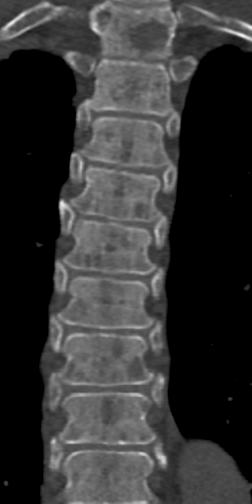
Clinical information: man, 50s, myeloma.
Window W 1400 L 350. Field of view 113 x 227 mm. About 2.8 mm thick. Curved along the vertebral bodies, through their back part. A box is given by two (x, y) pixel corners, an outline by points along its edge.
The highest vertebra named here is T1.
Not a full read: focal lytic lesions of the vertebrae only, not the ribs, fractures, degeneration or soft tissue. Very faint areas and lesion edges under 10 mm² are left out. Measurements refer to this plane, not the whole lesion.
Spine CT, coronal reformat, conventional image; non-contrast, dual-layer spectral CT.
Levels shown: T1 to T9.
Vertebrae:
T1: (90, 0)-(177, 58); T2: (90, 59)-(171, 115); T3: (83, 117)-(167, 167); T4: (72, 167)-(159, 221); T5: (65, 220)-(155, 274); T6: (59, 277)-(151, 329); T7: (59, 333)-(153, 386); T8: (59, 392)-(155, 444); T9: (61, 449)-(155, 503)
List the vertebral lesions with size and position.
- Focal lytic lesion, 5 x 3 mm, at (99, 11)-(110, 18).
- Focal lytic lesion, 16 x 12 mm, at (133, 19)-(165, 50).
- Focal lytic lesion, 4 x 3 mm, at (123, 151)-(130, 159).
- Focal lytic lesion, 8 x 4 mm, at (82, 193)-(91, 209).
- Focal lytic lesion, 6 x 4 mm, at (135, 204)-(143, 216).
- Focal lytic lesion, 8 x 4 mm, at (113, 339)-(122, 357).
- Focal lytic lesion, 9 x 6 mm, at (129, 358)-(143, 377).
- Focal lytic lesion, 11 x 7 mm, at (102, 398)-(116, 422).